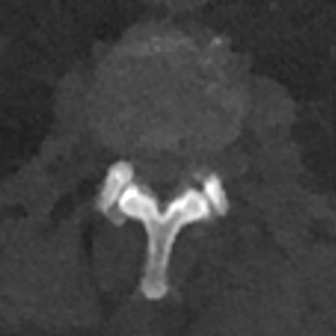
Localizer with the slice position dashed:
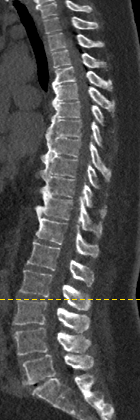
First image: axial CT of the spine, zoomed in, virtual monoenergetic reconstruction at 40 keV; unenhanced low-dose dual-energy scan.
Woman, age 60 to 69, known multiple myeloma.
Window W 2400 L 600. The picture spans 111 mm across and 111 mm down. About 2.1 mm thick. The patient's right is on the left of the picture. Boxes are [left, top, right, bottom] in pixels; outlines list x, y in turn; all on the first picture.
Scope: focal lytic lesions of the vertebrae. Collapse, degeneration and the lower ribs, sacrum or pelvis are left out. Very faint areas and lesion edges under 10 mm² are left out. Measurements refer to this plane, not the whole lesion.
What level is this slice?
The slice cuts parts of L2 and L3.
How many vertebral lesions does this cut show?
No focal lytic lesion is marked on this image.